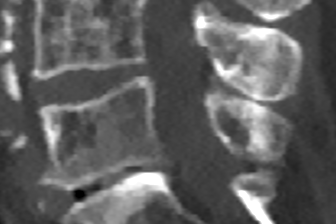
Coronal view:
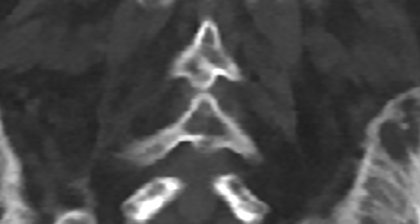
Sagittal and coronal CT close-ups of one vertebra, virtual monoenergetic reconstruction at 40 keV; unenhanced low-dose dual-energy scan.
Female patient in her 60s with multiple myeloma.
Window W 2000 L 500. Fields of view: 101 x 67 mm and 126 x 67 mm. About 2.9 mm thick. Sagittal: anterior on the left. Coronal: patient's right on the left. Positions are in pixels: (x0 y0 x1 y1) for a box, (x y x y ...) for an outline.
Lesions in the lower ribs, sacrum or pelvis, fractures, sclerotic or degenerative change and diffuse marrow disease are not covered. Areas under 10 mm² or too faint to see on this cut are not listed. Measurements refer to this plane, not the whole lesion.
The pictures show the lumbar spine.
Centered on L5. Also in view: L3 and L4.
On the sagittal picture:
Partly shown osteolytic lesion, in 5 parts, (41 0 63 33), (94 0 130 21), (116 22 131 57), (87 46 99 59) and (71 40 82 53).
15 x 11 mm osteolytic lesion, at (58 112 96 160).
14 x 6 mm osteolytic lesion, at (123 90 144 136).
9 x 4 mm osteolytic lesion, at (224 119 245 145).
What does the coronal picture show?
- 10 x 6 mm osteolytic lesion, at (191 114 223 136).
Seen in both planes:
Sagittal (224 119 245 145) matches coronal (191 114 223 136); AP 6 mm, transverse 10 mm, craniocaudal 8 mm.